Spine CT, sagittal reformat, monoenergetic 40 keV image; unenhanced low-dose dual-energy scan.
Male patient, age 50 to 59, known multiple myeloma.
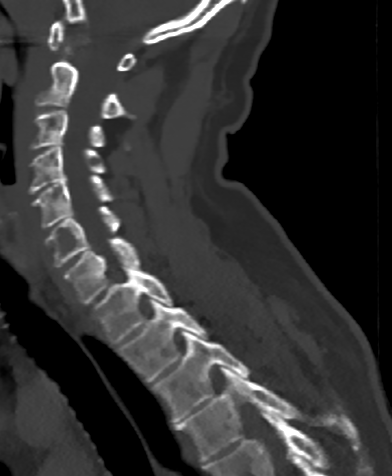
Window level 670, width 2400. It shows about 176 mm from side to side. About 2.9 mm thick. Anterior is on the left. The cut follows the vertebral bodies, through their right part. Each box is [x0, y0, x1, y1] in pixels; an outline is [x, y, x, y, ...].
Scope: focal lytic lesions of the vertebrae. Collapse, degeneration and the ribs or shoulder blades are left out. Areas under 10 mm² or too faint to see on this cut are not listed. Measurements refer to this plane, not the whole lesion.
The image shows C1 to T6.
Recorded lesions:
5 by 3 mm focal lytic lesion, at [48, 116, 54, 125]. Focal lytic lesion, 12 by 10 mm, outline [60, 229, 68, 229, 77, 241, 77, 244, 64, 255, 59, 254, 59, 248, 55, 242, 58, 235, 57, 231]. 8 by 4 mm focal lytic lesion, at [185, 384, 200, 398]. Focal lytic lesion, partly visible, at [241, 468, 253, 475].
Total: four focal lytic lesions.